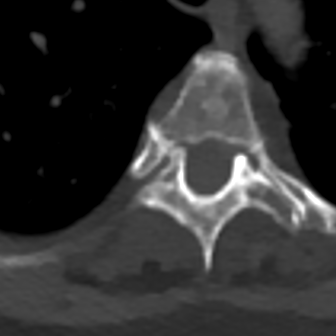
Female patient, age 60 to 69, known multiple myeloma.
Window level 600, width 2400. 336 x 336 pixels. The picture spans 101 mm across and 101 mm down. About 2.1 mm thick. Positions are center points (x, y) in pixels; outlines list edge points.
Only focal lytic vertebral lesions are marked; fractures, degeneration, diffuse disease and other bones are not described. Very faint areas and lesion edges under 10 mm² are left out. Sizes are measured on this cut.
Transverse CT image centered on the spine, virtual monoenergetic reconstruction at 40 keV; low-dose, no contrast.
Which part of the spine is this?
Thoracic spine.
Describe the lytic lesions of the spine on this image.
- Lytic lesion, 10 x 6 mm, at center (232, 104).